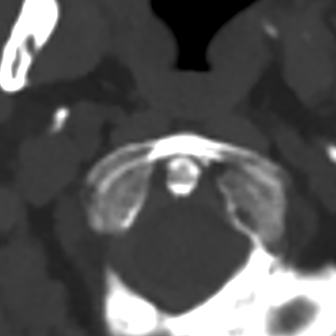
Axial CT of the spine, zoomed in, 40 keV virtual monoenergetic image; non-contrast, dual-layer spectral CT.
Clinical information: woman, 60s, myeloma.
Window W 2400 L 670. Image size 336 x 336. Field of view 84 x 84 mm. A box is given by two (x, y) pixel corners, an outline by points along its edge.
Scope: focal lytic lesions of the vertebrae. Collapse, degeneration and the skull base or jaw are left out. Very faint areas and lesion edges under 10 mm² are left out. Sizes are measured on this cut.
The slice cuts parts of C1 and C2.
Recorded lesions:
No lytic lesion is recorded on this cut.